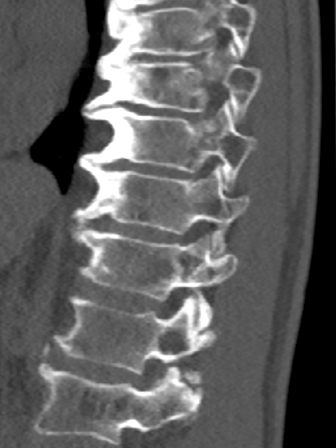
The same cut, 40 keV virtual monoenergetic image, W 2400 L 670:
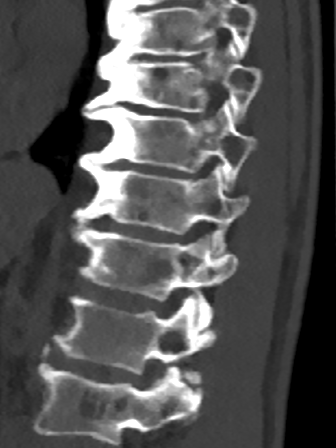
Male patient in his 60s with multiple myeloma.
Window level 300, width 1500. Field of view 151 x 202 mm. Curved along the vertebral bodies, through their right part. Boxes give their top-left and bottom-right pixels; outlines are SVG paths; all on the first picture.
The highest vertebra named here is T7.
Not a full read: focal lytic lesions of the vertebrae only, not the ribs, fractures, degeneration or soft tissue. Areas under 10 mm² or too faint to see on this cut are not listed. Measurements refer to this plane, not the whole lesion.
First image: sagittal reconstruction of a spine CT, standard (polyenergetic) image; non-contrast, dual-layer spectral CT.
Levels shown: T7 to L2.
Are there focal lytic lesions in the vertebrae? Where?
6 mm osteolytic lesion, at x1=156 y1=69 x2=166 y2=79. 5 mm osteolytic lesion, at x1=138 y1=211 x2=148 y2=220. 15 mm osteolytic lesion, at x1=143 y1=260 x2=172 y2=283. Osteolytic lesion, 12 mm, at x1=160 y1=331 x2=185 y2=351. Osteolytic lesion, 14 mm, in 2 parts (size of the first), x1=80 y1=392 x2=106 y2=419 and x1=115 y1=400 x2=126 y2=410.
Summary: five osteolytic lesions.